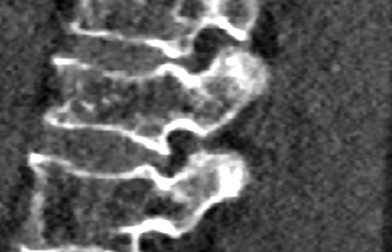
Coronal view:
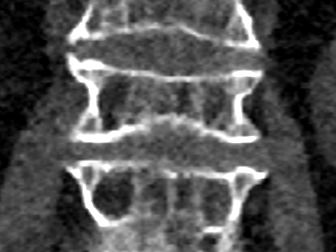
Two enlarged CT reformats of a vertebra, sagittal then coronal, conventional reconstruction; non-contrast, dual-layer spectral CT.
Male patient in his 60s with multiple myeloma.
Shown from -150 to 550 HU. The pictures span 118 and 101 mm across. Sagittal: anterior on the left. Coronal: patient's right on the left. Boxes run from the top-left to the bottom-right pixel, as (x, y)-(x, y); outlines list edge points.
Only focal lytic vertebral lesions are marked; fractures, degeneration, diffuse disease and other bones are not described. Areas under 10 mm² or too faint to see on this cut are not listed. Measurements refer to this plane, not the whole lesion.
Region: thoracic and lumbar spine.
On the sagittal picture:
Focal osteolytic lesion, partly visible, outline (185, 0) (195, 0) (202, 7) (195, 17) (181, 14). Focal osteolytic lesion, 22 by 14 mm, outline (90, 76) (108, 79) (113, 85) (120, 83) (127, 86) (134, 83) (142, 92) (152, 84) (155, 110) (147, 114) (136, 112) (124, 120) (110, 119) (105, 123) (96, 121) (96, 102) (87, 91). Focal osteolytic lesion, 23 by 12 mm, seen as 3 separate areas, of which the first was measured, outline (51, 165) (59, 167) (62, 179) (75, 179) (79, 182) (79, 190) (69, 204) (76, 219) (85, 224) (76, 238) (64, 237) (61, 228) (57, 228) (49, 237) (44, 236) (44, 208) (50, 187) (47, 181) (50, 173) (47, 169), outline (132, 179) (149, 181) (150, 195) (144, 200) (147, 202) (157, 199) (165, 205) (165, 209) (157, 214) (148, 214) (143, 208) (136, 208) (124, 221) (112, 226) (101, 213) (112, 199) (116, 185) and outline (104, 235) (110, 238) (126, 236) (128, 241) (122, 245) (126, 251) (114, 251) (99, 245) (95, 239).
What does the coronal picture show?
Focal osteolytic lesion, 17 by 8 mm, outline (112, 76) (126, 77) (128, 87) (124, 103) (117, 111) (117, 126) (114, 129) (106, 129) (102, 126) (99, 93). 13 by 8 mm focal osteolytic lesion, seen as 2 separate areas, of which the first was measured, outline (219, 82) (224, 83) (231, 104) (211, 123) (207, 123) (203, 118) (206, 88) and (177, 85)-(189, 111). Focal osteolytic lesion, 14 by 11 mm, outline (124, 173) (130, 175) (130, 204) (120, 215) (105, 213) (96, 207) (92, 199) (96, 187) (123, 178). 12 by 8 mm focal osteolytic lesion, seen as 3 separate areas, of which the first was measured, outline (209, 181) (224, 185) (228, 192) (228, 202) (211, 219) (203, 210) (203, 194), outline (158, 179) (163, 184) (166, 196) (165, 211) (158, 207) (155, 198) (145, 195) (148, 185) and (198, 236)-(215, 251).